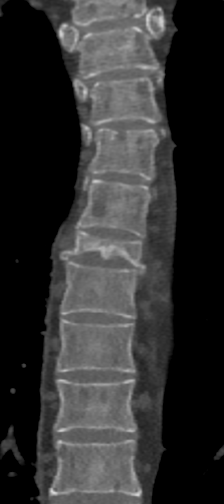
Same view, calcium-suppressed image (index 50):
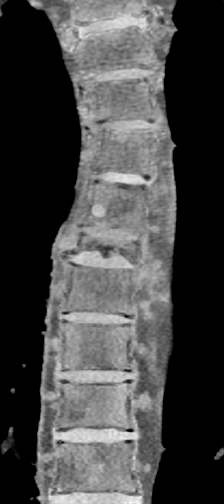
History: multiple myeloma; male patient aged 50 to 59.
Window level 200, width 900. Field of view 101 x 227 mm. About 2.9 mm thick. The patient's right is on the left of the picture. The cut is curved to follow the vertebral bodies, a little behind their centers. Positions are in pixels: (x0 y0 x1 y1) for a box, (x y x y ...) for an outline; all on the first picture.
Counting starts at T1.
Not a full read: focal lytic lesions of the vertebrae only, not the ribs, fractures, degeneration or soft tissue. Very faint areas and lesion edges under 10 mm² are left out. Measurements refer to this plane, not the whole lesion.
First image: coronal CT reformat of the spine, 80 keV virtual monoenergetic image; low-dose, no contrast.
Levels shown: T1 to T10.
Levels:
T1: (72 0 145 25); T2: (79 27 158 77); T3: (90 78 160 124); T4: (90 129 158 178); T5: (78 180 150 234); T6: (62 232 141 266); T7: (60 262 138 317); T8: (57 320 134 372); T9: (55 380 134 431); T10: (49 440 141 495)
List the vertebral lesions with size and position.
Osteolytic lesion, 15 x 5 mm, at (135 33 152 63). 11 x 6 mm osteolytic lesion, at (90 101 109 118). 7 x 4 mm osteolytic lesion, at (138 82 147 97). 4 x 4 mm osteolytic lesion, at (117 131 126 139). Osteolytic lesion, 8 x 7 mm, at (92 201 106 216). 6 x 4 mm osteolytic lesion, at (68 333 76 345). Osteolytic lesion, 6 x 4 mm, at (79 387 89 398). 6 x 5 mm osteolytic lesion, at (116 383 128 395).
In all, eight osteolytic lesions on this image. The largest measures 15 x 5 mm.